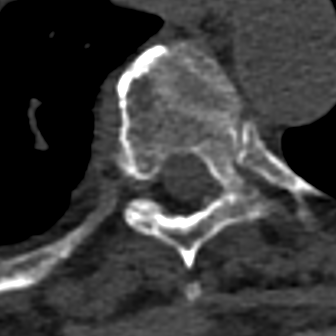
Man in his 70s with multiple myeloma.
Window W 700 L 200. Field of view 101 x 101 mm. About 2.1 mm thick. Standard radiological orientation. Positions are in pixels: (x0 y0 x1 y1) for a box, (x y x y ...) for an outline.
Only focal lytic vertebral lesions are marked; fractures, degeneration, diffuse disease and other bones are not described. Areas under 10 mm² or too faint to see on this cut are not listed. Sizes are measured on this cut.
Spine CT, axial close-up, conventional reconstruction; unenhanced low-dose dual-energy scan.
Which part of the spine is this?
The slice lies in the thoracic spine.
Levels in the slice: T5 and T6.
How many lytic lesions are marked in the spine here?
One osteolytic lesion.
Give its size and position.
Osteolytic lesion, 11 mm, at (129 79 151 112); about 30 HU inside.